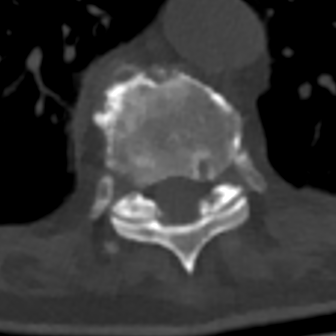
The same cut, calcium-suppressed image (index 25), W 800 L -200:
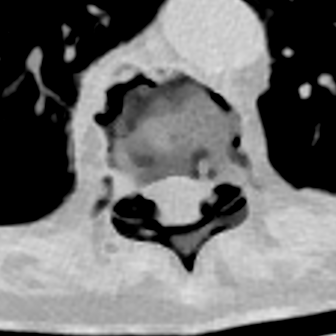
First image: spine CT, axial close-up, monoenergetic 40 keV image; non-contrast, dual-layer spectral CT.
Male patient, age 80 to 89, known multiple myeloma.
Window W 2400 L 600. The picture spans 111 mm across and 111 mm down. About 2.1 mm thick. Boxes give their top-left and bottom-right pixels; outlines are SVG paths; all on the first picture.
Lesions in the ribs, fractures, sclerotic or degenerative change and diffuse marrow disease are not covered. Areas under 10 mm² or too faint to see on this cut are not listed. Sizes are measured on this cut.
The slice lies in the thoracic spine.
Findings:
| Finding | Size | Location |
|---|---|---|
| focal lytic lesion | 4 x 3 mm | x1=199 y1=162 x2=207 y2=174 |